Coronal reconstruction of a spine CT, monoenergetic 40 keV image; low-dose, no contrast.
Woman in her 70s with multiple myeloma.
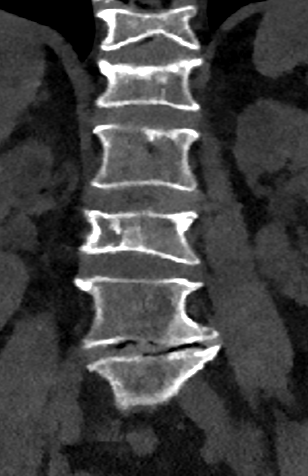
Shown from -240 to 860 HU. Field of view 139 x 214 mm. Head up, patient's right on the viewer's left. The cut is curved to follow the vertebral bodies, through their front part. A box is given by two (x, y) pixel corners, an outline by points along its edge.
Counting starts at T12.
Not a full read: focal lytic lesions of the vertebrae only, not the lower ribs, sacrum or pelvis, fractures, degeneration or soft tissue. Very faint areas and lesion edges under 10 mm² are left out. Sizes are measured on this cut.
The image shows T12 to L5.
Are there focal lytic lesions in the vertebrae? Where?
| Finding | Size | Location |
|---|---|---|
| lytic lesion | 12 by 9 mm | (163, 77)-(183, 102) |
| lytic lesion | 8 by 4 mm | (142, 141)-(156, 152) |
| lytic lesion | 15 by 10 mm | (97, 219)-(121, 245) |